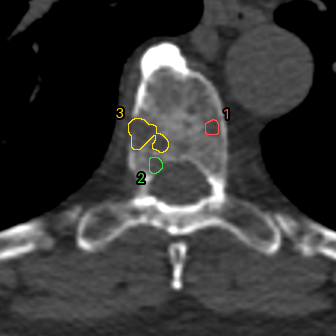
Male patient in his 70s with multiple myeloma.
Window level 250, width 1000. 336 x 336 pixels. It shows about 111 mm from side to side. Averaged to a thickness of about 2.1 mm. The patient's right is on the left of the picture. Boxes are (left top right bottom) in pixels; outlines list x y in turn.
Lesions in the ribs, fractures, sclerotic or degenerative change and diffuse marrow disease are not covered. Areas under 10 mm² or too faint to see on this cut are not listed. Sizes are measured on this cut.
Transverse CT image centered on the spine, conventional image; non-contrast, dual-layer spectral CT.
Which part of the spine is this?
Region: thoracic spine.
Levels in the slice: T6 and T7.
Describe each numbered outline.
1. 5 by 4 mm focal osteolytic lesion, at (206 120 217 133).
2. 5 by 4 mm focal osteolytic lesion, at (150 158 161 172).
3. 15 by 10 mm focal osteolytic lesion, at (129 119 167 151).